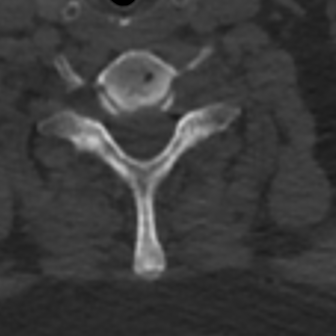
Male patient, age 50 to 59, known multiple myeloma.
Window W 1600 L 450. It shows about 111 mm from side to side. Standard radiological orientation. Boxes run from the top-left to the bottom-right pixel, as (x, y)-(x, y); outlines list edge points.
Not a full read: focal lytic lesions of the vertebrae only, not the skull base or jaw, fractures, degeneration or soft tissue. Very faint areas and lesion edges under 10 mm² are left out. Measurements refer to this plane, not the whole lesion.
Spine CT, axial close-up, conventional image; non-contrast, dual-layer spectral CT.
Region: cervical spine.
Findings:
No focal lytic lesion is marked on this image.